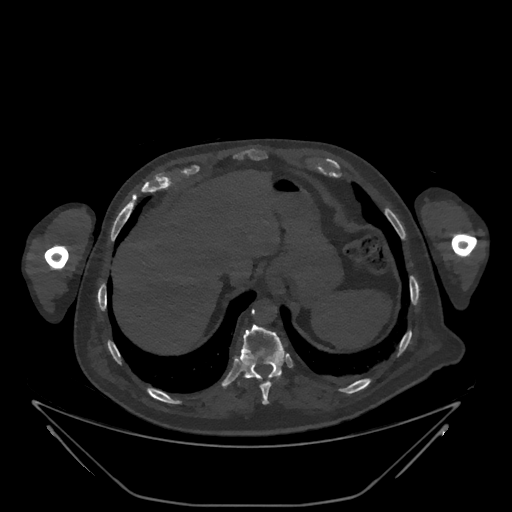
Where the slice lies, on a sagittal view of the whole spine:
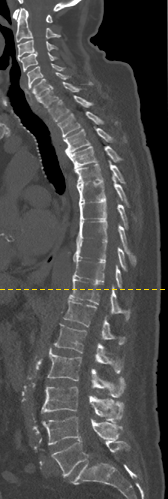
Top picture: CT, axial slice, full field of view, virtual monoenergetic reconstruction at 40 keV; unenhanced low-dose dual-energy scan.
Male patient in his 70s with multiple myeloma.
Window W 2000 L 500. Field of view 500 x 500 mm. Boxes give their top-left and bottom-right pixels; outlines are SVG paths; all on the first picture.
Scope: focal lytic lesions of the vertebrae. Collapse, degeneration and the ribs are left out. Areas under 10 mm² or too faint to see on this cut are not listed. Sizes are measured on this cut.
Levels in the slice: T10 and T11.
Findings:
- 30 by 21 mm lytic lesion, outline M256 331L259 334L261 332L262 337L266 340L269 338L267 336H269L270 338L272 337V341L275 342L273 347L272 348L271 346H269L267 348L260 346L259 350L252 353L249 348L250 346L246 341V338L249 335L254 336L256 334Z.
- 10 by 7 mm lytic lesion, at x1=256 y1=356 x2=263 y2=364.